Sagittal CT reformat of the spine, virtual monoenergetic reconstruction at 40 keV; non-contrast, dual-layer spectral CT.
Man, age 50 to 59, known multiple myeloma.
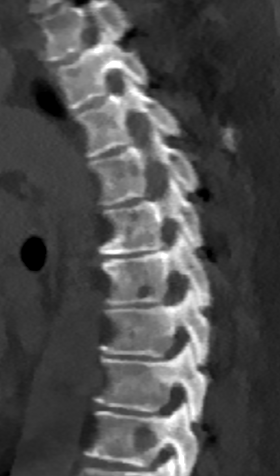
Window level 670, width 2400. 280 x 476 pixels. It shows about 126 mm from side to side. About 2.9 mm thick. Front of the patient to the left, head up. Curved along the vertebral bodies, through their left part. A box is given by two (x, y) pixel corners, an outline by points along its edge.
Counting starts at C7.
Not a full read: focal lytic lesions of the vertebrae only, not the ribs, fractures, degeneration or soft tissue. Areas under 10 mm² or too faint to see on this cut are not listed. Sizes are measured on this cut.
Vertebrae in view: C7 to T10.
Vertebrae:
C7: (29, 0)-(59, 13)
T1: (38, 0)-(129, 61)
T2: (58, 32)-(148, 107)
T3: (77, 79)-(232, 157)
T4: (90, 133)-(198, 204)
T5: (99, 180)-(204, 254)
T6: (101, 235)-(210, 307)
T7: (101, 290)-(208, 364)
T8: (95, 344)-(206, 421)
T9: (86, 404)-(198, 475)
T10: (79, 458)-(176, 475)
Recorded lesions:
- 8 x 5 mm focal osteolytic lesion, at (137, 284)-(154, 298).
- 13 x 9 mm focal osteolytic lesion, at (134, 423)-(154, 450).